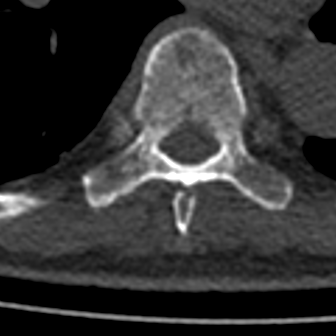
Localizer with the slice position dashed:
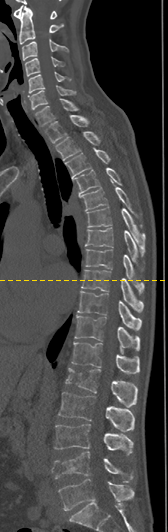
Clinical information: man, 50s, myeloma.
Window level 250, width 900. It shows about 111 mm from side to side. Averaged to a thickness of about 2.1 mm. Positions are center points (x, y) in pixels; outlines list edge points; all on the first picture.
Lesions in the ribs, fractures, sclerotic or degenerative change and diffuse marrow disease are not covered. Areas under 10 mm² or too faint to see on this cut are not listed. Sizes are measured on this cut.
First image: axial CT of the spine, zoomed in, standard (polyenergetic) image; low-dose technique without contrast.
The slice cuts parts of T8 and T9.
Recorded lesions:
0.8 x 0.5 cm focal lytic lesion, at center (183, 53).
Summary: one focal lytic lesion.